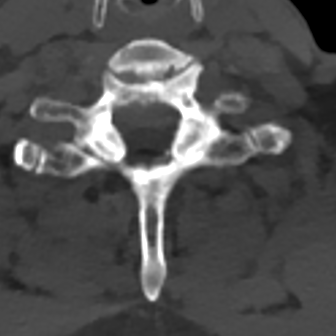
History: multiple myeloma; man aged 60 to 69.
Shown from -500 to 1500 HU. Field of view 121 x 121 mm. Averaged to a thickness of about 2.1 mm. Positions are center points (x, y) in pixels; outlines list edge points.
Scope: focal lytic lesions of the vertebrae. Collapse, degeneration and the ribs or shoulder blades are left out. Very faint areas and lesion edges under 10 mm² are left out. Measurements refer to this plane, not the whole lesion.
Axial CT of the spine, zoomed in, 40 keV virtual monoenergetic image; low-dose technique without contrast.
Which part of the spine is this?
The slice lies in the cervical and thoracic spine.
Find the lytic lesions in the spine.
No focal lytic lesion is marked on this image.